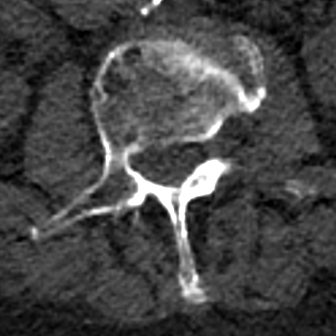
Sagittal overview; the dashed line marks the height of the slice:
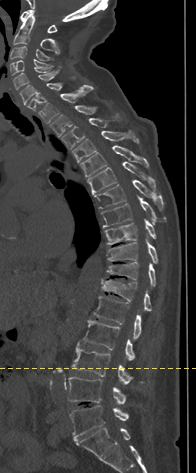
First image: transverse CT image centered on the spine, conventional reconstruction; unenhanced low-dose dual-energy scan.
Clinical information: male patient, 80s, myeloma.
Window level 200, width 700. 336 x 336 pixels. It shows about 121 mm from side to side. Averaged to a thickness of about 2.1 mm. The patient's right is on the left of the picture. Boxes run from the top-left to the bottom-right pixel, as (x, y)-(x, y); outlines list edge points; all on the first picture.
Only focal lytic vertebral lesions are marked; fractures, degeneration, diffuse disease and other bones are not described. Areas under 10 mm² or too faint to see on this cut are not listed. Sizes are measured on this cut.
The slice passes through L3.
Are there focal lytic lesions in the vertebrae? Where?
10 x 8 mm lytic lesion, at (103, 70)-(128, 95); mean about -20 HU.
8 x 5 mm lytic lesion, at (125, 47)-(140, 65).